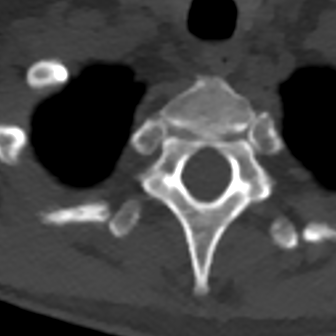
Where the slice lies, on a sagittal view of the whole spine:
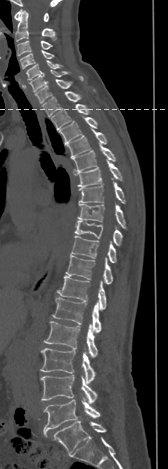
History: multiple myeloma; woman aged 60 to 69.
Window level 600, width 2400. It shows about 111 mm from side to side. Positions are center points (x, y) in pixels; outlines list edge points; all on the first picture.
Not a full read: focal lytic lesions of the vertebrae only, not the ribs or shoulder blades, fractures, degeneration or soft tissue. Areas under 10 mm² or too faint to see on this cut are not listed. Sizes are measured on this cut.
Top picture: axial CT of the spine, zoomed in, virtual monoenergetic reconstruction at 40 keV; low-dose, no contrast.
Levels in the slice: T1, T2 and T3.
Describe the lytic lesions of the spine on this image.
No lytic lesion is recorded on this cut.